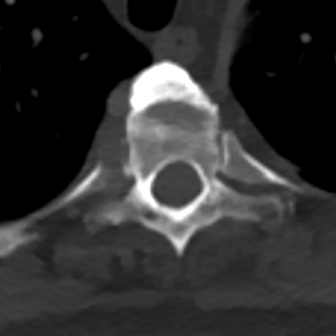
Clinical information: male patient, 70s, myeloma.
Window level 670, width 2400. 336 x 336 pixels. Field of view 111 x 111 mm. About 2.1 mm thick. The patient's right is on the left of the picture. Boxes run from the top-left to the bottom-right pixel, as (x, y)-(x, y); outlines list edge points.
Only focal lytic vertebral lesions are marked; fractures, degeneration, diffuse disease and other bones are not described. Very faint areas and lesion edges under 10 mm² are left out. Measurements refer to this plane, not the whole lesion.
Transverse CT image centered on the spine, virtual monoenergetic reconstruction at 40 keV; low-dose, no contrast.
Region: thoracic spine.
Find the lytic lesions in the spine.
No lytic lesion was outlined on this cut.